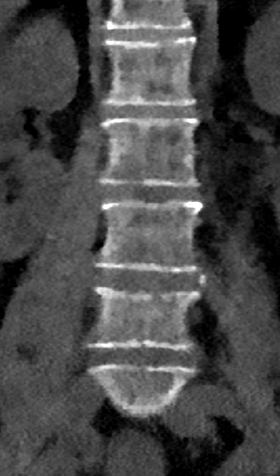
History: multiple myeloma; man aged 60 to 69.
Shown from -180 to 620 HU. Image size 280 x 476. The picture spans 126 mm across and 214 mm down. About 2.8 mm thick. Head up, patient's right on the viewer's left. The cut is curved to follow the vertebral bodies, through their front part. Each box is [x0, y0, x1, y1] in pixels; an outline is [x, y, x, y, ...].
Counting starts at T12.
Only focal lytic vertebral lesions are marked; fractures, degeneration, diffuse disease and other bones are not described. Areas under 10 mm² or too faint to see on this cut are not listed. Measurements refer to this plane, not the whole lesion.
Coronal reconstruction of a spine CT, virtual monoenergetic reconstruction at 40 keV; unenhanced low-dose dual-energy scan.
Levels shown: T12 to L5.
Recorded lesions:
- Partly shown lytic lesion, at [124, 0, 138, 13].
- 14 x 7 mm lytic lesion, at [150, 124, 181, 140].